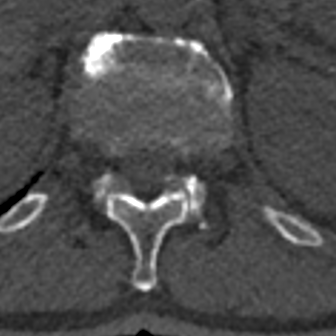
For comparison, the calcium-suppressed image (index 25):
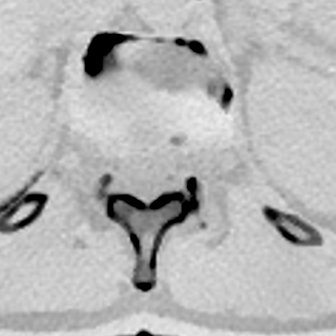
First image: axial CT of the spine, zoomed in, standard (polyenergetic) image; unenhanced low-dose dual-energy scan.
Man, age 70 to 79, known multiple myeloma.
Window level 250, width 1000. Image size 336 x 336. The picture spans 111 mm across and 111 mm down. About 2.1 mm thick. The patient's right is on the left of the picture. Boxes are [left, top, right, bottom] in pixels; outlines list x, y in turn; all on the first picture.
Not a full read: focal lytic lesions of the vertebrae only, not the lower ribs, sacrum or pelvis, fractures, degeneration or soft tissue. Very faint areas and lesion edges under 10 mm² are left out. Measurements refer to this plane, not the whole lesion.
Thoracic and lumbar spine.
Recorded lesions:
No focal lytic lesion is marked on this image.